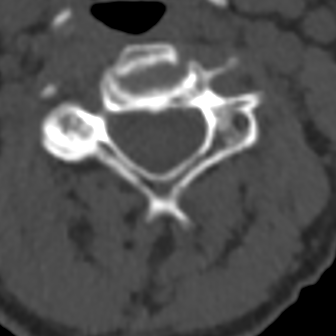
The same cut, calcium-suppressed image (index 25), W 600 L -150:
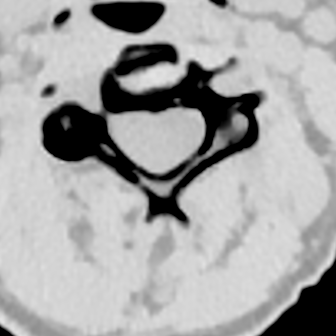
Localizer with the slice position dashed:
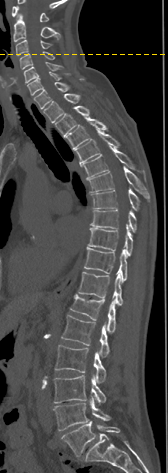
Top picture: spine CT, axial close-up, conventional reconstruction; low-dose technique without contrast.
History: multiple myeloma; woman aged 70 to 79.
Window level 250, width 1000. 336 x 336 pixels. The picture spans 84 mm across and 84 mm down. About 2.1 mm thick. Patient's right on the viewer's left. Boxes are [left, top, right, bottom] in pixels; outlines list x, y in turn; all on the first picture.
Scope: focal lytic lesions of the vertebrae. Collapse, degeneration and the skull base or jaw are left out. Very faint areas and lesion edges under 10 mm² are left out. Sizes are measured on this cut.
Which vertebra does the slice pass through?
Levels in the slice: C3 and C4.
The vertebra's cross-section is at [44, 65, 260, 222].
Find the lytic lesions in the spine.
No lytic lesion was outlined on this cut.